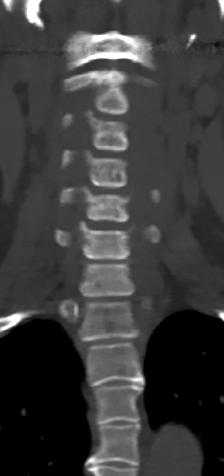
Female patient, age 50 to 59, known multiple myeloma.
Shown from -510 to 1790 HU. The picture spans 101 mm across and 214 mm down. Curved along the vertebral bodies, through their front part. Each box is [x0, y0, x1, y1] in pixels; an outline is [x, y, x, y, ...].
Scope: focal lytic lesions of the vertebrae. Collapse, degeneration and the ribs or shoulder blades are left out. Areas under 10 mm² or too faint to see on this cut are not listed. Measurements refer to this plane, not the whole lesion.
Coronal CT reformat of the spine, 40 keV virtual monoenergetic image; low-dose technique without contrast.
Levels shown: C1 to T5.
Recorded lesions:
[{"label": "focal osteolytic lesion", "size": "6 mm", "location": "[105, 322, 114, 331]"},
{"label": "focal osteolytic lesion", "size": "6 mm", "location": "[117, 364, 125, 375]"}]